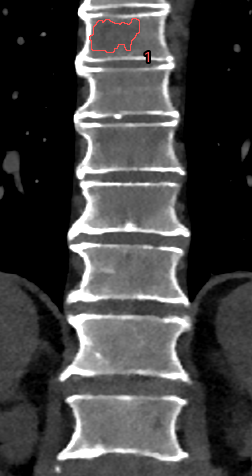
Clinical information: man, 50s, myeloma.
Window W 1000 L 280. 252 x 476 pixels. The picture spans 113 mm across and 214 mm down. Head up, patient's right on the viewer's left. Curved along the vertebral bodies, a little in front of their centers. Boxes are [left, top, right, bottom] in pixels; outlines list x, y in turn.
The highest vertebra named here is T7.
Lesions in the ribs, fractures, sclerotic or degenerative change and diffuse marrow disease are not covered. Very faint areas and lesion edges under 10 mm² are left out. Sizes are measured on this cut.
Spine CT, coronal reformat, 40 keV virtual monoenergetic image; low-dose technique without contrast.
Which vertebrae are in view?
Levels shown: T7 to L2.
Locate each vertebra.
T7: [80, 0, 167, 9]
T8: [77, 11, 171, 61]
T9: [77, 64, 177, 116]
T10: [77, 122, 183, 175]
T11: [69, 182, 187, 236]
T12: [67, 243, 187, 303]
L1: [61, 315, 189, 380]
L2: [58, 395, 186, 460]
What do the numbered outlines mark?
1. Focal lytic lesion, 24 x 14 mm, at [90, 19, 138, 51].